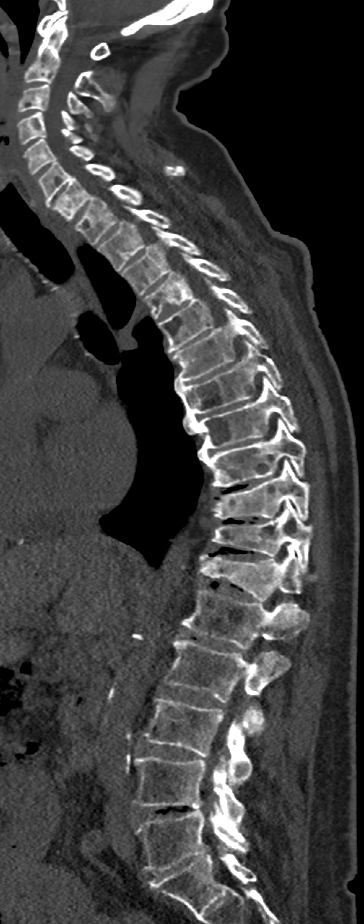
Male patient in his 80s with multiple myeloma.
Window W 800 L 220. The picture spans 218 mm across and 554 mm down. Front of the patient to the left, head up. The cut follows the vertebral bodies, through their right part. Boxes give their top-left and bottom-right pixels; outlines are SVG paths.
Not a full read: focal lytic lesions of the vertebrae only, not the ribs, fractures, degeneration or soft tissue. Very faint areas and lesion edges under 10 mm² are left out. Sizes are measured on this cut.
Sagittal CT reformat of the spine, conventional reconstruction; low-dose, no contrast.
The image shows C1 to L5.
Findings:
7 x 4 mm focal lytic lesion, at x1=33 y1=118 x2=39 y2=129. 6 x 5 mm focal lytic lesion, at x1=54 y1=176 x2=61 y2=185. Focal lytic lesion, 6 x 5 mm, at x1=82 y1=220 x2=89 y2=228. 5 x 5 mm focal lytic lesion, at x1=152 y1=299 x2=159 y2=306. 13 x 10 mm focal lytic lesion, at x1=163 y1=316 x2=182 y2=336. 19 x 14 mm focal lytic lesion, at x1=197 y1=382 x2=221 y2=409. Focal lytic lesion, 18 x 13 mm, at x1=206 y1=418 x2=231 y2=445. 9 x 5 mm focal lytic lesion, at x1=227 y1=470 x2=240 y2=478. Focal lytic lesion, 8 x 6 mm, at x1=255 y1=464 x2=268 y2=473. Focal lytic lesion, 6 x 5 mm, at x1=267 y1=485 x2=275 y2=492. 10 x 6 mm focal lytic lesion, seen as 2 separate areas, of which the first was measured, x1=262 y1=525 x2=276 y2=537 and x1=221 y1=530 x2=229 y2=538. 8 x 6 mm focal lytic lesion, at x1=285 y1=520 x2=294 y2=532. 10 x 9 mm focal lytic lesion, at x1=228 y1=609 x2=243 y2=623. Focal lytic lesion, 7 x 3 mm, at x1=152 y1=726 x2=157 y2=737.
Total: 14 focal lytic lesions.